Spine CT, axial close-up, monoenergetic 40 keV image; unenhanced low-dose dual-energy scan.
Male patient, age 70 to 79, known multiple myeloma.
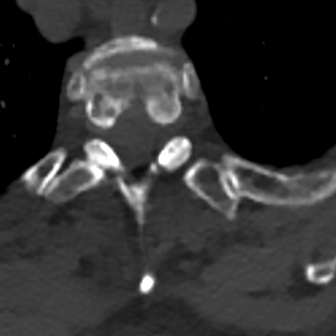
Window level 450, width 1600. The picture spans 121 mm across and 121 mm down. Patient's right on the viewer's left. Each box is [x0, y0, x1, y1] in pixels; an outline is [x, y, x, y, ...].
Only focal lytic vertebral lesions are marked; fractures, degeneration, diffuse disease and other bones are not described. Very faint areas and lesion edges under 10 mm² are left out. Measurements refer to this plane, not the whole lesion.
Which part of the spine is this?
Region: thoracic spine.
The slice cuts parts of T1, T2 and T3.
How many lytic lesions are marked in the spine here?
One focal osteolytic lesion.
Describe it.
- 9 x 3 mm focal osteolytic lesion, at [91, 93, 101, 117].